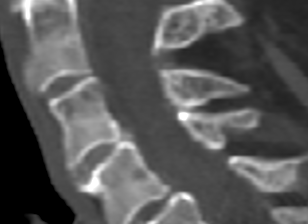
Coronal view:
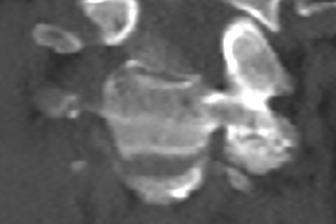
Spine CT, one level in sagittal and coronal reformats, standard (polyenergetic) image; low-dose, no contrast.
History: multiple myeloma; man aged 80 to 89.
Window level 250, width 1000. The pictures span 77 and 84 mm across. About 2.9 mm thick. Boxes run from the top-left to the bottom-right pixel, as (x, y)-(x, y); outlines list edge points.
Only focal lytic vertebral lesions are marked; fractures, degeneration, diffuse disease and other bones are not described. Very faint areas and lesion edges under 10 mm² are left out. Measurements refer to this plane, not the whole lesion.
Cervical spine.
The pictures are centered on C3. Also in view: C1, C2, C4, C5 and C6.
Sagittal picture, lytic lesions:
No lytic lesion was outlined on this cut.
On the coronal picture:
No focal lytic lesion is marked on this image.